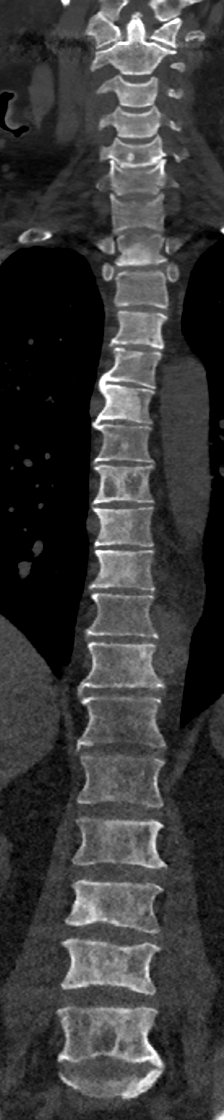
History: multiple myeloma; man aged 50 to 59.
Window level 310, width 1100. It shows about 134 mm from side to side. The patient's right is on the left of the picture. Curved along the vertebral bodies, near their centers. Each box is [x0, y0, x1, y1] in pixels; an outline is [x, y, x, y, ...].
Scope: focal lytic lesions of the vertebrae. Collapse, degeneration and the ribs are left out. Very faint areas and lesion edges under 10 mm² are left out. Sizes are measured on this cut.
Coronal CT reformat of the spine, conventional image; low-dose, no contrast.
Vertebrae in view: C1 to L5.
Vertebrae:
C1: [87, 12, 204, 48]; C2: [91, 12, 184, 74]; C3: [97, 75, 182, 107]; C4: [99, 106, 181, 137]; C5: [100, 135, 187, 167]; C6: [96, 160, 178, 195]; C7: [110, 193, 164, 231]; T1: [115, 233, 166, 265]; T2: [114, 272, 168, 307]; T3: [112, 311, 166, 348]; T4: [100, 348, 161, 387]; T5: [96, 383, 153, 423]; T6: [96, 424, 151, 462]; T7: [94, 465, 153, 503]; T8: [94, 507, 153, 545]; T9: [89, 550, 154, 589]; T10: [86, 593, 156, 637]; T11: [78, 643, 163, 690]; T12: [76, 697, 165, 747]; L1: [78, 755, 164, 807]; L2: [72, 817, 166, 867]; L3: [65, 880, 163, 931]; L4: [61, 938, 159, 994]; L5: [57, 1007, 163, 1065]
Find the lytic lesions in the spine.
Lytic lesion, 6 by 4 mm, at [135, 153, 143, 159].
Lytic lesion, 7 by 5 mm, at [121, 236, 132, 244].
Lytic lesion, 5 by 3 mm, at [138, 394, 143, 401].
Lytic lesion, 11 by 6 mm, at [106, 442, 120, 456].
Lytic lesion, 9 by 6 mm, at [104, 482, 114, 496].
Lytic lesion, 20 by 8 mm, at [114, 729, 146, 741].
Lytic lesion, 11 by 7 mm, at [136, 827, 148, 842].
Lytic lesion, 15 by 10 mm, at [94, 1033, 115, 1050].